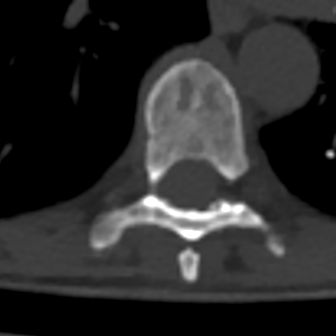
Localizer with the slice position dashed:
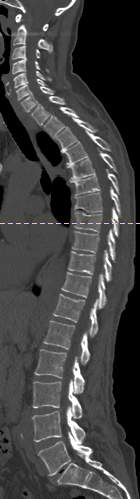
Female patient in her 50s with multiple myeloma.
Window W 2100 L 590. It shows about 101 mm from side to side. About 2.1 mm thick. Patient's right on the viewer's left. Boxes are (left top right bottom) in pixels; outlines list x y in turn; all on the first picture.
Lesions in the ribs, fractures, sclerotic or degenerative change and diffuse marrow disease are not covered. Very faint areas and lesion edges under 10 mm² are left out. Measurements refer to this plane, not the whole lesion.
Top picture: transverse CT image centered on the spine, 40 keV virtual monoenergetic image; low-dose, no contrast.
Levels in the slice: T7 and T8.
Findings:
10 x 4 mm focal osteolytic lesion, at (177 78 192 109).
Total: one focal osteolytic lesion.